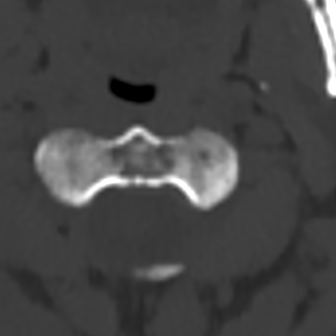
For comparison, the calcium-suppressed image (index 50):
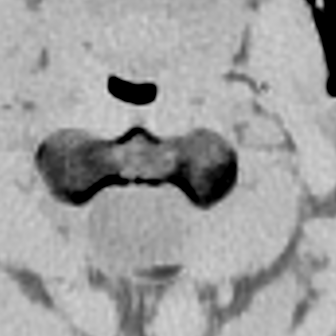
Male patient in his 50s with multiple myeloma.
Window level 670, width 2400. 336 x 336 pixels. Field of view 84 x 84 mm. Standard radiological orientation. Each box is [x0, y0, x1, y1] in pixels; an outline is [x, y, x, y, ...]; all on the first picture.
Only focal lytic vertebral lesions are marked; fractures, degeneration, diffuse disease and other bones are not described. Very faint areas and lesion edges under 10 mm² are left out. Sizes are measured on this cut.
Top picture: transverse CT image centered on the spine, monoenergetic 40 keV image; low-dose technique without contrast.
Level: C2.
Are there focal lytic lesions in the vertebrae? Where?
[{"label": "lytic lesion", "size": "8 x 4 mm", "location": "in 2 parts (size of the first), outline [115, 148, 125, 148, 129, 152, 127, 161, 137, 169, 133, 174, 124, 172, 123, 157, 113, 157] and [145, 148, 174, 166]"}]